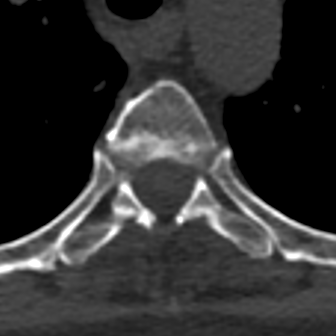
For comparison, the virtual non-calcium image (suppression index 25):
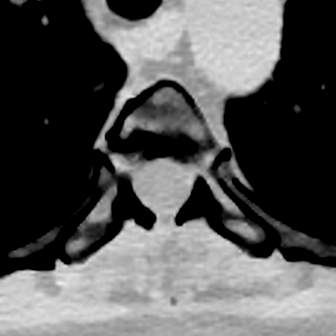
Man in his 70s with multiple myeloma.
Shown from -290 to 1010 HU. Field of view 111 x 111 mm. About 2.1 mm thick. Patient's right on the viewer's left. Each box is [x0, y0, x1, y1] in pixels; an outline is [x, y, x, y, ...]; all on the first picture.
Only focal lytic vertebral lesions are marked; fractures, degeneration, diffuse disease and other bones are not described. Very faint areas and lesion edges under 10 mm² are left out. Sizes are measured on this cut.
Top picture: axial CT of the spine, zoomed in, conventional reconstruction; non-contrast, dual-layer spectral CT.
Thoracic spine.
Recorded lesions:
No lytic lesion is recorded on this cut.